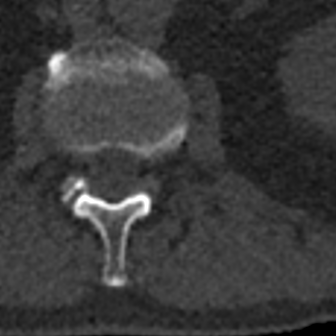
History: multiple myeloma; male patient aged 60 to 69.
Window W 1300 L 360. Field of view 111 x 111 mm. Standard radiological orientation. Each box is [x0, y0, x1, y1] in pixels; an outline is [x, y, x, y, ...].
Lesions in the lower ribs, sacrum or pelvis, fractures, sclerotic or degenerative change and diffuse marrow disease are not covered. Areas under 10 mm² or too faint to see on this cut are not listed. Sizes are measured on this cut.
Axial CT of the spine, zoomed in, conventional reconstruction; low-dose, no contrast.
Region: lumbar spine.
Findings:
No lytic lesion is recorded on this cut.